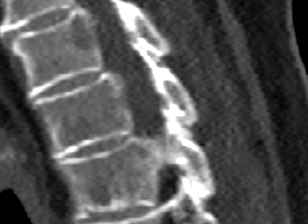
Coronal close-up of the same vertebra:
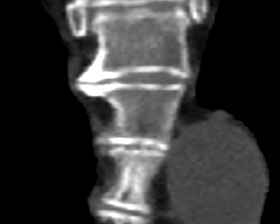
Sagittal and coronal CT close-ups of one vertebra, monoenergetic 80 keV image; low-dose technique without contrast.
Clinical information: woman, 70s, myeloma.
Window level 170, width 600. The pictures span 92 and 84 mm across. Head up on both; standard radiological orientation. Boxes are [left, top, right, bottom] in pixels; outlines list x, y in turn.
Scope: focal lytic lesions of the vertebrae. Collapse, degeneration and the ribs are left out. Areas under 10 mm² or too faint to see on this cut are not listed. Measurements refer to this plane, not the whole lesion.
Region: thoracic spine.
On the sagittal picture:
10 x 4 mm lytic lesion, at [72, 17, 87, 49]. 8 x 6 mm lytic lesion, at [88, 182, 110, 205].
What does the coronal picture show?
No focal lytic lesion is marked on this image.